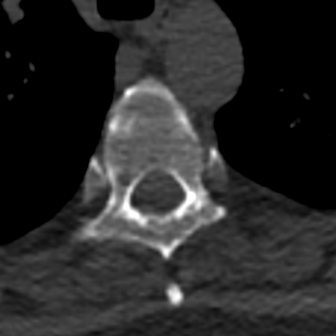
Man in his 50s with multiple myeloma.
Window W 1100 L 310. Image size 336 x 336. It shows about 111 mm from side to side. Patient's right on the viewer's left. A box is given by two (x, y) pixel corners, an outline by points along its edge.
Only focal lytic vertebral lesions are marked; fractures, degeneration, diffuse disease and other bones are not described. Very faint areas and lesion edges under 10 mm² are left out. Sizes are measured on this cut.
Transverse CT image centered on the spine, conventional image; non-contrast, dual-layer spectral CT.
Thoracic spine.
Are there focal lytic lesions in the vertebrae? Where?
[{"label": "osteolytic lesion", "size": "4 by 4 mm", "location": "(118, 174)-(129, 185)"}]